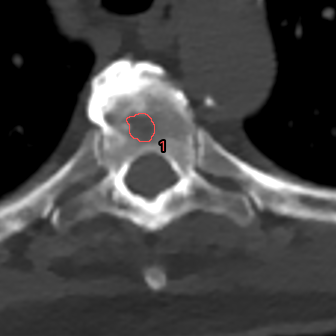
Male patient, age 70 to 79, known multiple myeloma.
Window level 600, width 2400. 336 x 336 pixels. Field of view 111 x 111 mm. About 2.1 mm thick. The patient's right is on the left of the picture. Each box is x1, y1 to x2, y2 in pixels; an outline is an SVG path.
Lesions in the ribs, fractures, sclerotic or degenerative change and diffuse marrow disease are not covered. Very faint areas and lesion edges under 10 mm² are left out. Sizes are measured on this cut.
Axial CT of the spine, zoomed in, 40 keV virtual monoenergetic image; low-dose technique without contrast.
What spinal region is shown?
Region: thoracic spine.
The vertebra's cross-section is at x1=53 y1=61 x2=253 y2=232.
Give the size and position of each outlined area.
1. Lytic lesion, 10 x 8 mm, at x1=127 y1=114 x2=153 y2=140.